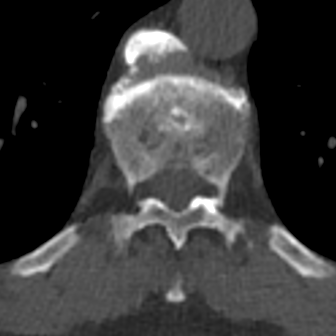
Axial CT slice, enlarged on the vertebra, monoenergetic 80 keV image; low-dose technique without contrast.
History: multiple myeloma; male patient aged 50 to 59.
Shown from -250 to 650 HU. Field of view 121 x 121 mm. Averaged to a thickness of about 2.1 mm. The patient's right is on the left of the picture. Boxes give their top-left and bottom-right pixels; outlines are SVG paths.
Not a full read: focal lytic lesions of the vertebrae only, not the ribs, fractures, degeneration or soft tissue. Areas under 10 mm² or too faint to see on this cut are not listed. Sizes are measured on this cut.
Region: thoracic spine.
Lesions:
Focal lytic lesion, 9 by 5 mm, at x1=139 y1=128 x2=157 y2=149.